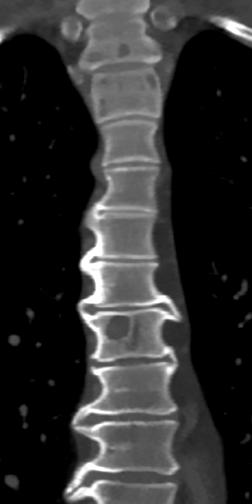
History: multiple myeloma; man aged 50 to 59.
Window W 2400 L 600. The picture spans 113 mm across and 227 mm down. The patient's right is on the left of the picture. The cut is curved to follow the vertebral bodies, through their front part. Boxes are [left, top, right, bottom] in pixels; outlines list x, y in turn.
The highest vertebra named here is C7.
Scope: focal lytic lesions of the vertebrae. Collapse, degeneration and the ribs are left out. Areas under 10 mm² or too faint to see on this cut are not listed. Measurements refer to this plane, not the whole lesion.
Coronal CT reformat of the spine, 40 keV virtual monoenergetic image; non-contrast, dual-layer spectral CT.
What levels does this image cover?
Vertebrae in view: C7 to T10.
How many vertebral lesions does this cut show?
Three focal lytic lesions.
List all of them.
Focal lytic lesion, 6 mm, at [117, 44, 129, 56].
Focal lytic lesion, 6 mm, at [146, 75, 155, 86].
Focal lytic lesion, 13 mm, seen as 2 separate areas, of which the first was measured, [106, 316, 129, 341] and [127, 324, 138, 350].